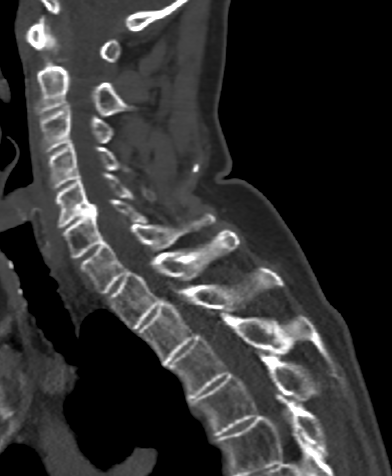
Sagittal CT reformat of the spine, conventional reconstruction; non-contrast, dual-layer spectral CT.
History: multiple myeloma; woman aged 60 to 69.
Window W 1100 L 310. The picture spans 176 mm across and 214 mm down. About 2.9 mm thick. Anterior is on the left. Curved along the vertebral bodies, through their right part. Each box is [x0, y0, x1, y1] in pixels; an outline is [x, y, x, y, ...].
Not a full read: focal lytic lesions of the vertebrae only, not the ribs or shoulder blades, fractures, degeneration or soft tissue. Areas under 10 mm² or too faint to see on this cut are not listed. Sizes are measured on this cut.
Vertebrae in view: C1 to T6.
Spine lesions on this image:
7 by 3 mm focal lytic lesion, at [47, 120, 62, 126]. Focal lytic lesion, 9 by 6 mm, at [70, 231, 86, 247]; attenuation near 10 HU. 6 by 4 mm focal lytic lesion, at [125, 309, 138, 317]. 12 by 6 mm focal lytic lesion, at [248, 325, 272, 341]; attenuation near 30 HU. Focal lytic lesion, 13 by 8 mm, at [216, 394, 234, 423]; attenuation near 50 HU. Focal lytic lesion, 18 by 12 mm, seen as 2 separate areas, of which the first was measured, outline [252, 432, 259, 432, 264, 436, 269, 445, 269, 455, 264, 459, 261, 454, 258, 453, 258, 460, 248, 461, 245, 465, 246, 467, 240, 467, 237, 460, 242, 456, 242, 453, 253, 454, 256, 449, 255, 444, 257, 440, 248, 437] and [257, 423, 274, 442]; attenuation near 0 HU.
Summary: six focal lytic lesions. The largest measures 18 by 12 mm.